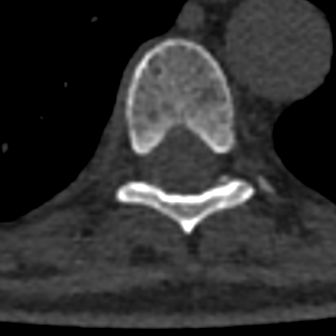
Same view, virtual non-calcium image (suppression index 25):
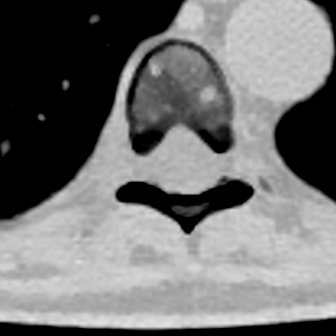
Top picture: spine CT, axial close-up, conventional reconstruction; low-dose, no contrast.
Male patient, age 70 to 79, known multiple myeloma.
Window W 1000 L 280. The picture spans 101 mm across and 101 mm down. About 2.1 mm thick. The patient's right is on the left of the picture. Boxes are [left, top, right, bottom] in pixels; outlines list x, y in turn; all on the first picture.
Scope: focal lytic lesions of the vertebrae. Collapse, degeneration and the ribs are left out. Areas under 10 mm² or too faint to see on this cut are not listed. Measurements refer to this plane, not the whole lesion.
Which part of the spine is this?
Region: thoracic spine.
The slice passes through T6.
The vertebra's cross-section is at [116, 39, 254, 232].
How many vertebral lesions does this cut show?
One osteolytic lesion.
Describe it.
Osteolytic lesion, 5 x 4 mm, at [201, 88, 216, 100].